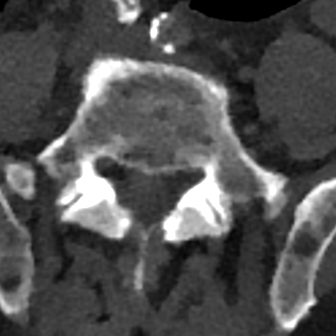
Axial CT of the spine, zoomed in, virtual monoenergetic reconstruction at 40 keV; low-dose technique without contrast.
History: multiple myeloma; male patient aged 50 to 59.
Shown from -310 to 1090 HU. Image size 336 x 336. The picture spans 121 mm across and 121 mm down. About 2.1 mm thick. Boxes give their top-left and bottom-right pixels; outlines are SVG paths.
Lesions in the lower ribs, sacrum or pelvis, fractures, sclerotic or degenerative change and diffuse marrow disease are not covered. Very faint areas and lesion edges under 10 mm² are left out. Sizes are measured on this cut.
The slice lies in the lumbar spine.
The vertebra's cross-section is at x1=39 y1=59 x2=285 y2=284.
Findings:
Lytic lesion, 8 x 5 mm, at x1=121 y1=80 x2=143 y2=98. 17 x 7 mm lytic lesion, outline M152 148L155 149L157 156L171 154V162L162 166H152L149 159L124 157V154L128 153H149Z. Lytic lesion, 6 x 4 mm, at x1=153 y1=108 x2=168 y2=120.
In all, three lytic lesions on this image. The largest measures 17 x 7 mm.